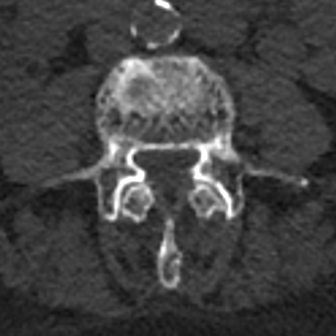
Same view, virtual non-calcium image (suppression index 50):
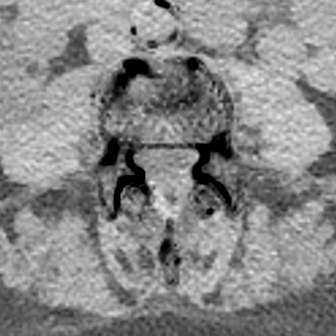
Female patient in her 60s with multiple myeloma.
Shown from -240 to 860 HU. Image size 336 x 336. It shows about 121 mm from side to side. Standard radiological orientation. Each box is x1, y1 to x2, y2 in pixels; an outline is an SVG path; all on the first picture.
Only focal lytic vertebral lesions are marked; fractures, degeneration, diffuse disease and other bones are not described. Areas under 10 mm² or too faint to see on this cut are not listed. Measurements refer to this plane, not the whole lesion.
Top picture: spine CT, axial close-up, conventional reconstruction; low-dose technique without contrast.
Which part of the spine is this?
Region: lumbar spine.
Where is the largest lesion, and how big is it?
Focal osteolytic lesion, 8 x 5 mm, seen as 3 separate areas, of which the first was measured, x1=144 y1=130 x2=164 y2=143, x1=204 y1=108 x2=225 y2=121 and x1=112 y1=108 x2=121 y2=124.